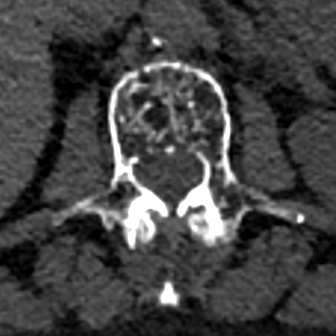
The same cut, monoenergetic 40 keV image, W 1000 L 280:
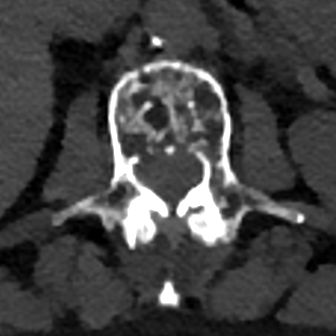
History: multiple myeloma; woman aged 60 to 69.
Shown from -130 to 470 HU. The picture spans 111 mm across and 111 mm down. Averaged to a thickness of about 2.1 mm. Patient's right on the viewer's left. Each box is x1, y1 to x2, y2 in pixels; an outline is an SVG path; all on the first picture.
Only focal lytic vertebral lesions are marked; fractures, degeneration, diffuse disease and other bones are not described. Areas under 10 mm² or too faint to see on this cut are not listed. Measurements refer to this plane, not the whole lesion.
First image: spine CT, axial close-up, conventional image; non-contrast, dual-layer spectral CT.
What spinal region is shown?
Lumbar spine.
The slice cuts parts of L1 and L2.
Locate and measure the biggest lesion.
27 mm lytic lesion, in 4 parts (size of the first), outline M203 82L220 100V108L216 112L210 110L206 114L223 124L220 143L217 147L220 158L216 162H212L207 157L203 149L206 144L204 139H198L195 142L188 140L190 134L205 129L199 113L194 108V86Z, outline M142 73L156 75L149 91L166 105L169 114V124L159 130L144 120L145 113L153 104L151 101H144L137 108L129 106L121 115L117 113V104L121 99L128 100L133 93L143 89L144 85L139 80Z, outline M118 121L122 123V128L127 134H144L148 143L161 142L171 131L180 147L166 145L159 150L148 145L144 154H133L128 157L120 146V138L117 134Z and x1=175 y1=104 x2=192 y2=126.